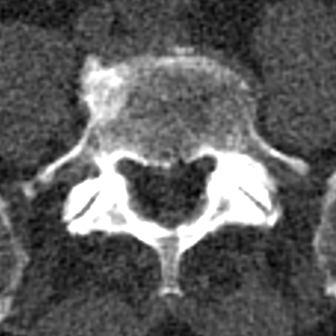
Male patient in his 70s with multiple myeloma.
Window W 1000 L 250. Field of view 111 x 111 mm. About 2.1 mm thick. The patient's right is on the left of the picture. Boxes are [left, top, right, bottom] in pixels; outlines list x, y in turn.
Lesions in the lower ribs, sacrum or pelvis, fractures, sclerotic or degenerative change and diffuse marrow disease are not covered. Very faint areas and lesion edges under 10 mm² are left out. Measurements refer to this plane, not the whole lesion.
Axial CT slice, enlarged on the vertebra, conventional reconstruction; non-contrast, dual-layer spectral CT.
The slice lies in the lumbar spine.
The slice passes through L5.
The vertebra's cross-section is at [40, 51, 302, 292].
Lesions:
No lytic lesion was outlined on this cut.